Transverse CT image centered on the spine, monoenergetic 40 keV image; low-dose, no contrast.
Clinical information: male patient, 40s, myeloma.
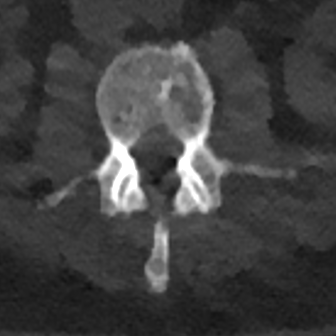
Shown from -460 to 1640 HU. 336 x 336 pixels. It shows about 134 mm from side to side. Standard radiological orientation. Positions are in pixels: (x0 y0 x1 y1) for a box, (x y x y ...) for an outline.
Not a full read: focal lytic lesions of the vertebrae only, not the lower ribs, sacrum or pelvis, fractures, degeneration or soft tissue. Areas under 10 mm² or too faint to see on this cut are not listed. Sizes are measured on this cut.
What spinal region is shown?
Lumbar spine.
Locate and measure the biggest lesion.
- Lytic lesion, 1.6 x 1.0 cm, seen as 2 separate areas, of which the first was measured, outline (173 87 181 87 185 99 188 98 192 90 199 94 202 110 197 120 191 122 182 111 181 103 175 101 170 96) and (179 63 192 86).